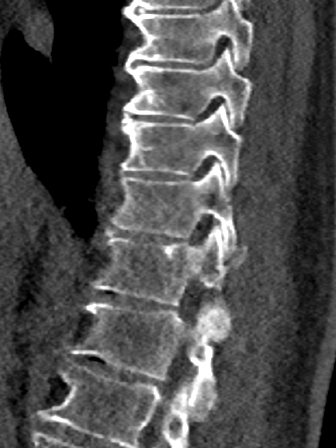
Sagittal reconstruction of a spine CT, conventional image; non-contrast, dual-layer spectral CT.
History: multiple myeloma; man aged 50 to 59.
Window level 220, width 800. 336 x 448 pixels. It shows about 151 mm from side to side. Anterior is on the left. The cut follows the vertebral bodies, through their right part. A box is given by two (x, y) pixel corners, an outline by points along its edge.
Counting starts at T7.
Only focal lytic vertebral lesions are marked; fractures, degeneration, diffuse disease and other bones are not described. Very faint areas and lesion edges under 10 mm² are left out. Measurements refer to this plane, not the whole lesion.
Levels shown: T7 to L3.
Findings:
| Label | Size on this cut | Position |
|---|---|---|
| focal lytic lesion | 7 x 4 mm | (182, 49)-(196, 57) |
| focal lytic lesion | 13 x 7 mm | (162, 71)-(190, 85) |
| focal lytic lesion | 6 x 4 mm | (180, 102)-(190, 112) |